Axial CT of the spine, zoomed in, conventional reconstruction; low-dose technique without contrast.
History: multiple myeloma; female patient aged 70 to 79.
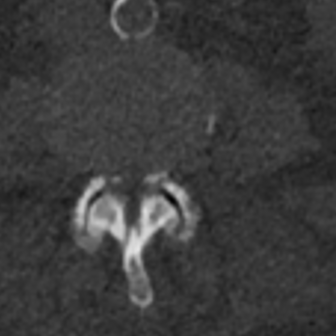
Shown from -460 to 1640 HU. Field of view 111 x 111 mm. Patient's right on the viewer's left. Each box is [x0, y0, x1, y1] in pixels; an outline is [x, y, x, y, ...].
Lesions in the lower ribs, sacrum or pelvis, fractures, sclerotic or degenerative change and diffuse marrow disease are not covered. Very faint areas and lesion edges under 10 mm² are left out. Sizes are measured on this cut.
Region: lumbar spine.
Levels in the slice: L3 and L4.
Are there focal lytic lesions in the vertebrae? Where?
No lytic lesion is recorded on this cut.